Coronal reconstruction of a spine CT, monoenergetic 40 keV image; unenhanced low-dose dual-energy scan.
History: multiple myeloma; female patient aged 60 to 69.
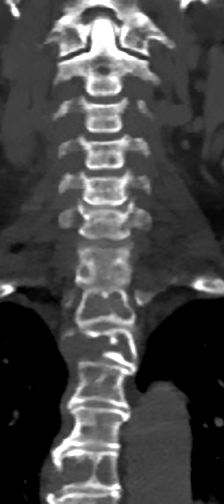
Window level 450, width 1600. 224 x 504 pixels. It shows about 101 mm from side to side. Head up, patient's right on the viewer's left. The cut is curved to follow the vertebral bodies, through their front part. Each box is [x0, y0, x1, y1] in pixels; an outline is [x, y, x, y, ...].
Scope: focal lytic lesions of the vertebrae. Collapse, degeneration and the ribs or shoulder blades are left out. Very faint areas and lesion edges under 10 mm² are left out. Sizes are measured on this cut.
The image shows C1 to T6.
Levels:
C1: [52, 12, 164, 55]; C2: [59, 20, 153, 95]; C3: [59, 98, 143, 132]; C4: [59, 136, 148, 169]; C5: [59, 172, 149, 205]; C6: [59, 203, 151, 238]; C7: [76, 247, 131, 283]; T1: [76, 287, 135, 327]; T2: [87, 329, 136, 368]; T3: [68, 361, 129, 406]; T4: [59, 406, 128, 449]; T5: [54, 450, 118, 488]; T6: [48, 492, 118, 503]
Recorded lesions:
Osteolytic lesion, 9 mm, at [65, 27, 79, 41].
Osteolytic lesion, 10 mm, at [92, 58, 111, 73].
Osteolytic lesion, 4 mm, at [80, 267, 88, 276].
Osteolytic lesion, 22 mm, outline [113, 292, 120, 295, 123, 306, 129, 310, 128, 317, 123, 318, 116, 312, 110, 312, 105, 315, 100, 314, 94, 317, 83, 318, 82, 311, 85, 307, 87, 297, 100, 295, 102, 298, 107, 298].
Osteolytic lesion, 21 mm, outline [119, 334, 122, 334, 127, 339, 131, 360, 127, 360, 121, 352, 116, 350, 99, 352, 93, 345, 89, 344, 89, 339, 105, 335, 112, 345, 116, 345, 118, 342, 117, 336].
Osteolytic lesion, 20 mm, outline [89, 366, 100, 370, 93, 383, 96, 386, 99, 386, 108, 376, 116, 377, 111, 388, 116, 392, 118, 397, 113, 393, 102, 393, 90, 396, 81, 395, 85, 386, 91, 383, 91, 380, 85, 376, 83, 371, 83, 369].
Osteolytic lesion, 10 mm, seen as 2 separate areas, of which the first was measured, [96, 413, 113, 429] and [81, 426, 92, 436].
Osteolytic lesion, 26 mm, outline [65, 458, 74, 458, 76, 461, 89, 459, 94, 466, 107, 458, 111, 469, 111, 484, 102, 482, 94, 475, 91, 475, 83, 481, 75, 481, 59, 486, 56, 482, 56, 471, 63, 467].
Osteolytic lesion, partly visible, at [97, 497, 112, 503].